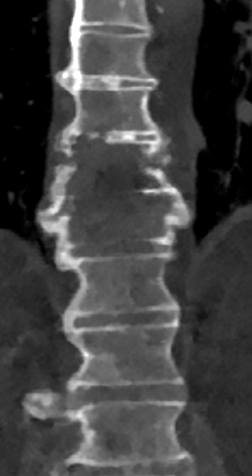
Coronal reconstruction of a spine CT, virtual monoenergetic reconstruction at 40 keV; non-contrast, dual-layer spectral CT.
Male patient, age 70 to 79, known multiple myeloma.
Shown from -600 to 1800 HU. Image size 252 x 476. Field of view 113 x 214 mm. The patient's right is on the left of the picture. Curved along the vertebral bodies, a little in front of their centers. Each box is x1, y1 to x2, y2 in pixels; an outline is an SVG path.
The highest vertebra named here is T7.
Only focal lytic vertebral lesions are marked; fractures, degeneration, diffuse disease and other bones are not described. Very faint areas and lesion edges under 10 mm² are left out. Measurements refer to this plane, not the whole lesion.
The image shows T7 to L2.
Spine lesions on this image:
Focal osteolytic lesion, 1.7 x 1.2 cm, outline M95 39L98 43H109L108 59L110 61L101 65L107 68L105 71L98 74H90L84 71L82 60L87 51L88 44Z.
Focal osteolytic lesion, 0.7 x 0.4 cm, at x1=97 y1=94 x2=110 y2=107.
Focal osteolytic lesion, 5.4 x 4.3 cm, outline M72 145H142L140 152L148 160L139 159L137 168L159 186L150 183L134 190L168 199L170 204L127 214L120 229L110 226L98 239L81 233L70 240L71 216L63 205L67 200L70 211L76 208V197L67 195L69 181L78 169L69 159L75 152Z.
Focal osteolytic lesion, 0.8 x 0.6 cm, at x1=130 y1=284 x2=146 y2=298.
Focal osteolytic lesion, 1.0 x 0.7 cm, at x1=102 y1=432 x2=116 y2=452.